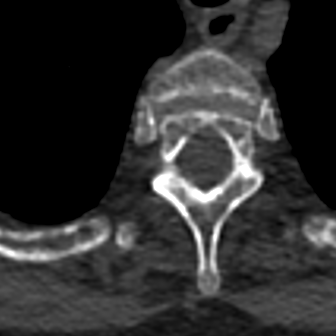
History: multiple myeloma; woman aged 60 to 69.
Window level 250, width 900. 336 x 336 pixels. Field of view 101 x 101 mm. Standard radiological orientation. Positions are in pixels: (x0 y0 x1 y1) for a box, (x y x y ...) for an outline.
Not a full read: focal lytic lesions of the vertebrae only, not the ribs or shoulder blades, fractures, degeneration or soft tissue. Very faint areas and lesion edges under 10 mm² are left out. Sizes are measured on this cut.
Axial CT of the spine, zoomed in, conventional reconstruction; non-contrast, dual-layer spectral CT.
Thoracic spine.
The slice cuts parts of T1 and T2.
Findings:
No lytic lesion was outlined on this cut.